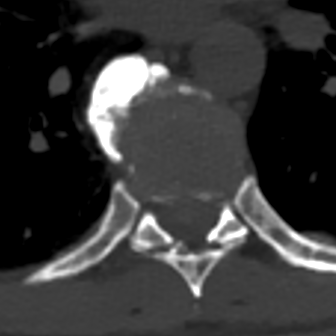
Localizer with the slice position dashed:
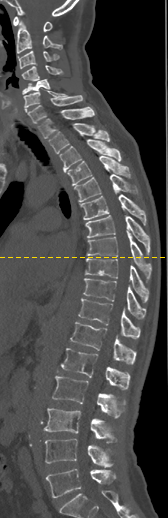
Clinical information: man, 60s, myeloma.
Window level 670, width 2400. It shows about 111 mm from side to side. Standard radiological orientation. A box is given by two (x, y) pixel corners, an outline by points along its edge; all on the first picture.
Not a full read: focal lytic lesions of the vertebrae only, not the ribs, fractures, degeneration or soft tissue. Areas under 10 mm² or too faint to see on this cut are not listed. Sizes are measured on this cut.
First image: spine CT, axial close-up, monoenergetic 40 keV image; low-dose, no contrast.
Levels in the slice: T8 and T9.
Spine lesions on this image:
No focal lytic lesion is marked on this image.